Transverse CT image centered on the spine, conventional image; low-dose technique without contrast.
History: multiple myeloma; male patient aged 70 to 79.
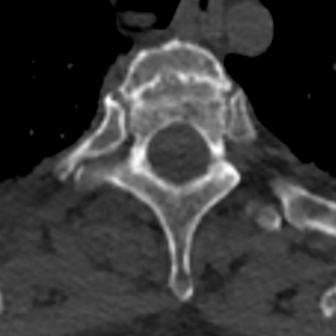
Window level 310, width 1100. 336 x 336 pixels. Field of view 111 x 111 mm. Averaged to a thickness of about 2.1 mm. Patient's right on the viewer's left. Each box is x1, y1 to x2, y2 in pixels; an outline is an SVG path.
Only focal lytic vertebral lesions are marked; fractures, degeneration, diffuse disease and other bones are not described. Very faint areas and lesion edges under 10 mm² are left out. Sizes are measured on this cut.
Thoracic spine.
Levels in the slice: T2, T3 and T4.
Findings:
Focal lytic lesion, 6 mm, at x1=157 y1=54 x2=171 y2=67. Focal lytic lesion, 7 mm, at x1=175 y1=50 x2=192 y2=67.
In all, two focal lytic lesions on this image.